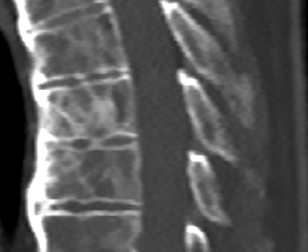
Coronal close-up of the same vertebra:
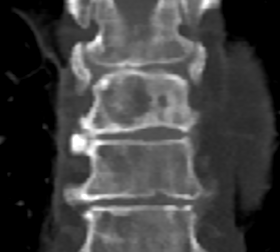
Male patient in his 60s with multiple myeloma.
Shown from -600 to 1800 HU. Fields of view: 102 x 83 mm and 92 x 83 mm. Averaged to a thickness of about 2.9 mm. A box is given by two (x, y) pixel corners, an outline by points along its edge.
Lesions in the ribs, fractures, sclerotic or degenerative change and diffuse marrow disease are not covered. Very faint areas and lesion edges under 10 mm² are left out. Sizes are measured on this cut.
Spine CT, one level in sagittal and coronal reformats, monoenergetic 40 keV image; low-dose technique without contrast.
The pictures show the thoracic spine.
The pictures are centered on T7. Also in view: T5, T6, T8 and T9.
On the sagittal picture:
Osteolytic lesion, 7 by 4 mm, at (47, 36)-(66, 51). 5 by 4 mm osteolytic lesion, at (98, 16)-(111, 29). Osteolytic lesion, 6 by 4 mm, at (74, 90)-(89, 103). Osteolytic lesion, 10 by 3 mm, at (115, 92)-(125, 120). Osteolytic lesion, 8 by 4 mm, seen as 2 separate areas, of which the first was measured, (118, 154)-(131, 176) and (97, 181)-(111, 195). Osteolytic lesion, partly visible, at (47, 216)-(120, 251).
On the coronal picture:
Osteolytic lesion, 9 by 8 mm, at (131, 91)-(154, 115). Osteolytic lesion, 15 by 11 mm, seen as 2 separate areas, of which the first was measured, outline (102, 146) (111, 149) (126, 165) (131, 163) (128, 153) (132, 149) (140, 148) (142, 158) (130, 174) (124, 180) (120, 180) (119, 173) (99, 154) and (179, 154)-(184, 175). Osteolytic lesion, 7 by 4 mm, at (173, 211)-(186, 230).
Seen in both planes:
The lesion at (115, 92)-(125, 120) (sagittal) is the one at (131, 91)-(154, 115) (coronal): 3 mm front to back, 8 mm side to side, 9 mm tall.